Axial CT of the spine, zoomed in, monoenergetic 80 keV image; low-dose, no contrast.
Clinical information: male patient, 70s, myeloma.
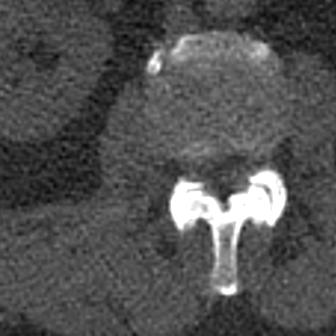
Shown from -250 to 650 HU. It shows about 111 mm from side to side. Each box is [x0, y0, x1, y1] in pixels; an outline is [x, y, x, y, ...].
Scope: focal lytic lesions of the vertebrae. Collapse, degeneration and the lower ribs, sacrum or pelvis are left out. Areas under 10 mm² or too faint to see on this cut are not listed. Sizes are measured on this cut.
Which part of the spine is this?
The slice lies in the lumbar spine.
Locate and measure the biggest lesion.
No focal lytic lesion is marked on this image.